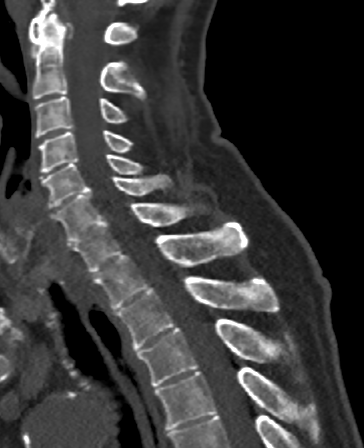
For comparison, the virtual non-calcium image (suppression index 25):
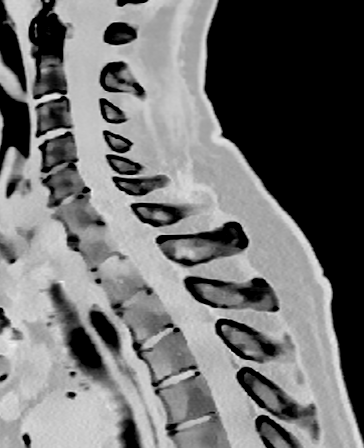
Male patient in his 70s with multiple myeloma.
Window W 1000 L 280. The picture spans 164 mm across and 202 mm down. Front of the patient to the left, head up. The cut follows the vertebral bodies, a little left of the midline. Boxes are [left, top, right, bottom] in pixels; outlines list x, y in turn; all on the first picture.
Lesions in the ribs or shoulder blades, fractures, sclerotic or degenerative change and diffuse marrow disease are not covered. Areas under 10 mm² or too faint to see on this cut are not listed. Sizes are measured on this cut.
First image: sagittal CT reformat of the spine, conventional reconstruction; low-dose, no contrast.
The image shows C1 to T5.
Findings:
No focal lytic lesion is marked on this image.